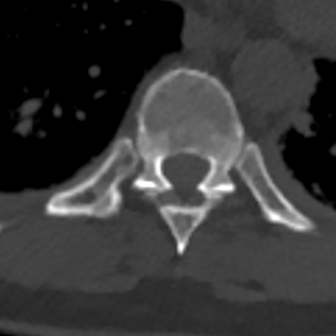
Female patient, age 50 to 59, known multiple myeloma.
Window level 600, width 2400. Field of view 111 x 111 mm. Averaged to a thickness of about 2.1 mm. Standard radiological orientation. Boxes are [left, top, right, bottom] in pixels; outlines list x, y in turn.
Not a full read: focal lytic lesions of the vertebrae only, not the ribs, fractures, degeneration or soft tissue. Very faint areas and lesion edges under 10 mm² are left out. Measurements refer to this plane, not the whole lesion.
Spine CT, axial close-up, virtual monoenergetic reconstruction at 40 keV; non-contrast, dual-layer spectral CT.
Region: thoracic spine.
Vertebra: [134, 70, 243, 194].
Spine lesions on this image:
No lytic lesion is recorded on this cut.